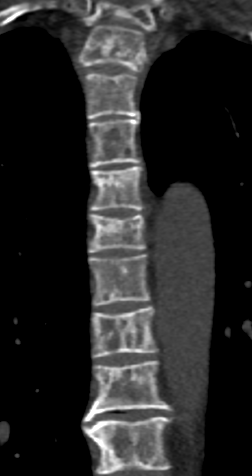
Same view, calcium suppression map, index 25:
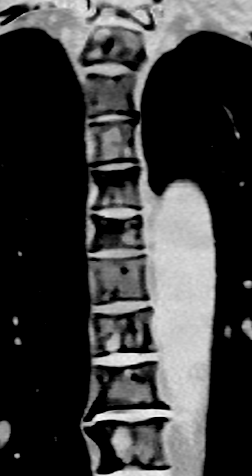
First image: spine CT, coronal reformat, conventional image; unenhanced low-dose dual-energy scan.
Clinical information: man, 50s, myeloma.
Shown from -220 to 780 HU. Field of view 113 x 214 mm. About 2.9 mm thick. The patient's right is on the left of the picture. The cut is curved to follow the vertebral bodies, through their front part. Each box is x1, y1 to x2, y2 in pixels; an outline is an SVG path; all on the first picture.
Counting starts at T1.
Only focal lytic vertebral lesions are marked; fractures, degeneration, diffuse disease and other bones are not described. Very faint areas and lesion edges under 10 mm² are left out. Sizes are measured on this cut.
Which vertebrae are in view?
Vertebrae in view: T1 to T10.
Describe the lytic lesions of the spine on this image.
- Focal osteolytic lesion, 6 mm, at x1=135 y1=11 x2=147 y2=21.
- Focal osteolytic lesion, 7 mm, seen as 2 separate areas, of which the first was measured, x1=96 y1=29 x2=110 y2=38 and x1=88 y1=48 x2=100 y2=57.
- Focal osteolytic lesion, 15 mm, outline M125 31L134 34V38L139 44L138 51L132 52L131 48L122 41L119 50L114 55H110L109 53L114 46V40H124L127 37Z; mean about 150 HU.
- Focal osteolytic lesion, 15 mm, seen as 2 separate areas, of which the first was measured, x1=101 y1=128 x2=120 y2=159 and x1=124 y1=148 x2=130 y2=156; mean about 80 HU.
- Focal osteolytic lesion, 7 mm, at x1=122 y1=231 x2=134 y2=243.
- Focal osteolytic lesion, 14 mm, outline M104 320L112 321L113 326L119 335V346L113 350L107 348V341L114 332L112 330H103L101 321Z; mean about 80 HU.
- Focal osteolytic lesion, 15 mm, at x1=109 y1=382 x2=141 y2=400; mean about 100 HU.
- Focal osteolytic lesion, 13 mm, at x1=112 y1=429 x2=132 y2=457; mean about 80 HU.